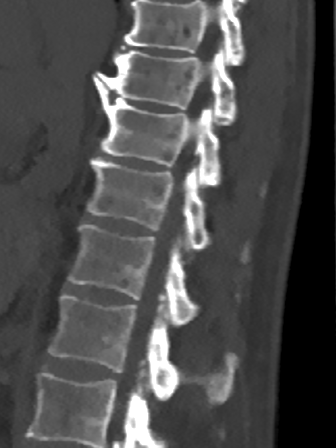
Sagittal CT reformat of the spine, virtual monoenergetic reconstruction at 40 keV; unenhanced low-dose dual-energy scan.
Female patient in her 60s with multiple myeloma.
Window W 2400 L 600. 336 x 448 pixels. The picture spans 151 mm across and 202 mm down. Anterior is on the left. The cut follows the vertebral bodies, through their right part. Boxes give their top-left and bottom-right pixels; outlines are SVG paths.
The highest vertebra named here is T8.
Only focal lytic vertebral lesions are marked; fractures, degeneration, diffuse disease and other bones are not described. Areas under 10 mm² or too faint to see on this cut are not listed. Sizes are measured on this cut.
Vertebrae in view: T8 to L2.
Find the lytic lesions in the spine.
[{"label": "lytic lesion", "size": "6 x 4 mm", "location": "x1=149 y1=33 x2=158 y2=42"},
{"label": "lytic lesion", "size": "5 x 3 mm", "location": "x1=156 y1=18 x2=165 y2=26"},
{"label": "lytic lesion", "size": "6 x 3 mm", "location": "x1=183 y1=26 x2=190 y2=37"},
{"label": "lytic lesion", "size": "4 x 3 mm", "location": "x1=184 y1=71 x2=191 y2=79"},
{"label": "lytic lesion", "size": "6 x 5 mm", "location": "x1=162 y1=148 x2=172 y2=161"},
{"label": "lytic lesion", "size": "5 x 3 mm", "location": "x1=152 y1=187 x2=161 y2=194"},
{"label": "lytic lesion", "size": "4 x 4 mm", "location": "x1=120 y1=279 x2=128 y2=287"}]